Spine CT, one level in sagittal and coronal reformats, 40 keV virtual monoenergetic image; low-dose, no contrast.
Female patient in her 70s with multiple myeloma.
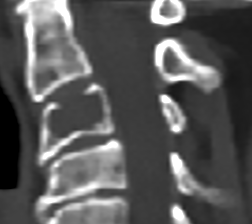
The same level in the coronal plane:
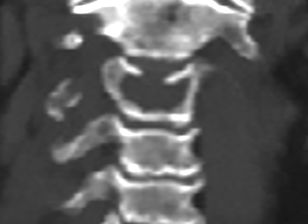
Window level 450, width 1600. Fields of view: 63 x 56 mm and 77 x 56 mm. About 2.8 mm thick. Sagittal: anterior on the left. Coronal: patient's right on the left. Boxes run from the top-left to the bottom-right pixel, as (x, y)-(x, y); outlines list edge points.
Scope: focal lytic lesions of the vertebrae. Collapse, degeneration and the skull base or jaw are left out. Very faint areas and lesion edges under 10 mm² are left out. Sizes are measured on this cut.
Cervical spine.
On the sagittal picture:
[{"label": "lytic lesion", "size": "15 x 9 mm", "location": "(51, 95)-(102, 137)"}]
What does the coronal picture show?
[{"label": "lytic lesion", "size": "6 x 4 mm", "location": "(159, 2)-(178, 22)"},
{"label": "lytic lesion", "size": "17 x 9 mm", "location": "(120, 76)-(187, 111)"}]
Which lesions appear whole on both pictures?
The lesion at (51, 95)-(102, 137) (sagittal) is the one at (120, 76)-(187, 111) (coronal): 13 mm front to back, 17 mm side to side, 11 mm tall.